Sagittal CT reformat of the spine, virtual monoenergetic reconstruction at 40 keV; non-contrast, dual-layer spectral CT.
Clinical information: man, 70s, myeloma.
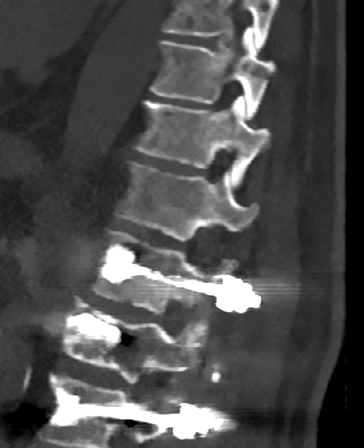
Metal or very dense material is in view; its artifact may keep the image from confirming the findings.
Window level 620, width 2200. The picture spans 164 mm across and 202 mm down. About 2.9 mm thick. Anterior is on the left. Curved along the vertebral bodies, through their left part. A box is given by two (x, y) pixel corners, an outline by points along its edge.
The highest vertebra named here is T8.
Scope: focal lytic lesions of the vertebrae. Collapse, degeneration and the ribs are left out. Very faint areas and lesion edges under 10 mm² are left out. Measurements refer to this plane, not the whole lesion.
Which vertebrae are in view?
The image shows T8 to L2.
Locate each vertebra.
T8: (165, 0)-(277, 47)
T9: (150, 27)-(275, 117)
T10: (137, 96)-(270, 186)
T11: (117, 163)-(257, 240)
T12: (93, 231)-(225, 313)
L1: (63, 301)-(207, 382)
L2: (39, 375)-(170, 447)
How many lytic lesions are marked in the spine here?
No focal lytic lesion is marked on this image.